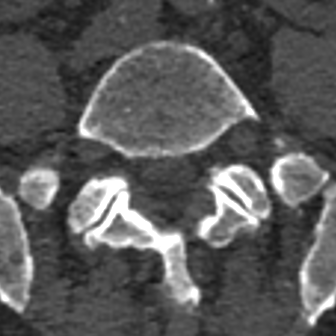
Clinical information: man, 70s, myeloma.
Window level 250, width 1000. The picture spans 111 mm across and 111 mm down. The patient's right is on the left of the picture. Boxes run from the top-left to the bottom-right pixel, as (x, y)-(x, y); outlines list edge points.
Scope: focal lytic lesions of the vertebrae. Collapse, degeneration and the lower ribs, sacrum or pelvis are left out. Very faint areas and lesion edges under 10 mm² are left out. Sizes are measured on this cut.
Transverse CT image centered on the spine, conventional image; low-dose, no contrast.
Region: lumbar spine.
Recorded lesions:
No lytic lesion was outlined on this cut.